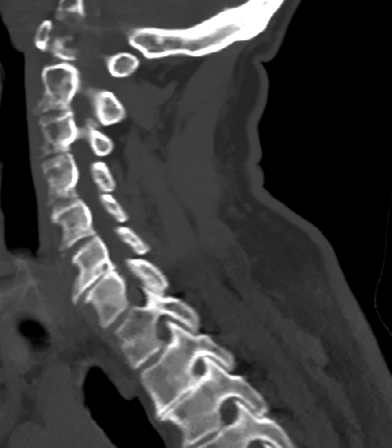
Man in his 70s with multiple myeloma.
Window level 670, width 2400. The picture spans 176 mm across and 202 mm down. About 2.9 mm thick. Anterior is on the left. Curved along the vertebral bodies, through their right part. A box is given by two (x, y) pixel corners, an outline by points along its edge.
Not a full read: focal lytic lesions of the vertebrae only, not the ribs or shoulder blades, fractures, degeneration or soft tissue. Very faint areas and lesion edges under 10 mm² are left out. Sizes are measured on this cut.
Sagittal reconstruction of a spine CT, 40 keV virtual monoenergetic image; non-contrast, dual-layer spectral CT.
Vertebrae in view: C1 to T4.
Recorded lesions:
Lytic lesion, 5 x 4 mm, at (53, 70)-(61, 80). Lytic lesion, 6 x 4 mm, at (48, 124)-(56, 137).
Summary: two lytic lesions.